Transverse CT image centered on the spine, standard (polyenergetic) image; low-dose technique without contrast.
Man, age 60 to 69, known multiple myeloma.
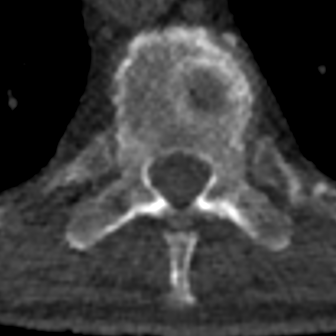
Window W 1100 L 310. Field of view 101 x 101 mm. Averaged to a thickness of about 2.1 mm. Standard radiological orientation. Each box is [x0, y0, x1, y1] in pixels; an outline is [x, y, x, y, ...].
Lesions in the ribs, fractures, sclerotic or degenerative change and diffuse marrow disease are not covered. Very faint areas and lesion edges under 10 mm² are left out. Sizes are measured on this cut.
Region: thoracic spine.
The slice cuts parts of T9 and T10.
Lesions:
Osteolytic lesion, 5 x 4 mm, at [112, 196, 126, 211].
Total: one osteolytic lesion.